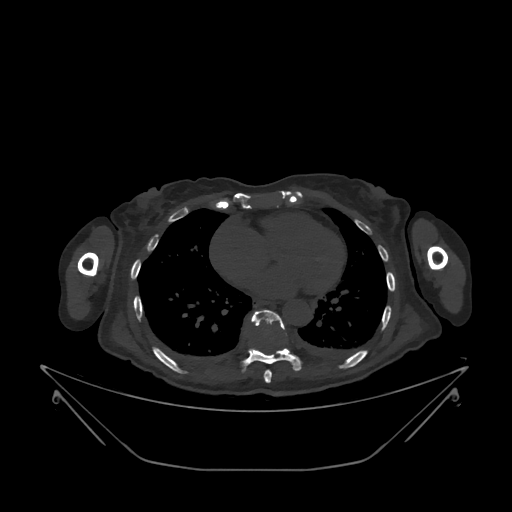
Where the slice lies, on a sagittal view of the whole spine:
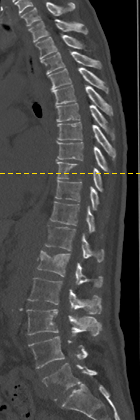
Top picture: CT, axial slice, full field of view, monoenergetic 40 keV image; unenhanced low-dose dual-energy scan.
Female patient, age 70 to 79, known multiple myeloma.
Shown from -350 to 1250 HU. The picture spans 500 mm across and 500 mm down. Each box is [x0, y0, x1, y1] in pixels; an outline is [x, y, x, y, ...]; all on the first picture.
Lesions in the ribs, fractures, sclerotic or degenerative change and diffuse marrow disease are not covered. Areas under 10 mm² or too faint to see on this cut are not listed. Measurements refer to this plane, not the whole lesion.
The slice cuts parts of T8 and T9.
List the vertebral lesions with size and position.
Focal osteolytic lesion, 41 x 30 mm, in 2 parts (size of the first), outline [261, 320, 264, 320, 267, 324, 271, 325, 273, 321, 278, 321, 279, 326, 283, 330, 283, 342, 286, 345, 285, 347, 279, 349, 278, 344, 273, 340, 272, 337, 264, 338, 261, 342, 259, 350, 252, 347, 253, 338, 251, 335, 251, 324, 254, 323, 255, 326, 258, 326] and [257, 312, 264, 317]. Focal osteolytic lesion, 5 x 4 mm, at [275, 354, 279, 357].
Total: two focal osteolytic lesions. Largest: 41 x 30 mm.